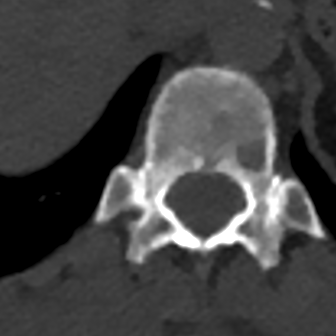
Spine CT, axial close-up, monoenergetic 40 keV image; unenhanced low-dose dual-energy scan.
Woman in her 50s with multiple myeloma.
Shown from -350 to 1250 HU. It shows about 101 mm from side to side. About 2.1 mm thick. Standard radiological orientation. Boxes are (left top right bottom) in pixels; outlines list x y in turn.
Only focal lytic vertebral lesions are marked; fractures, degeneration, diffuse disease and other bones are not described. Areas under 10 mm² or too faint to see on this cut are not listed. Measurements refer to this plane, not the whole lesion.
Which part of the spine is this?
Thoracic spine.
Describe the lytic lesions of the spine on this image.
- Focal lytic lesion, 9 x 3 mm, at (144 221 167 239).
- Focal lytic lesion, 10 x 8 mm, at (237 140 265 171).